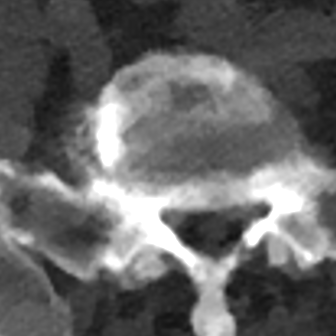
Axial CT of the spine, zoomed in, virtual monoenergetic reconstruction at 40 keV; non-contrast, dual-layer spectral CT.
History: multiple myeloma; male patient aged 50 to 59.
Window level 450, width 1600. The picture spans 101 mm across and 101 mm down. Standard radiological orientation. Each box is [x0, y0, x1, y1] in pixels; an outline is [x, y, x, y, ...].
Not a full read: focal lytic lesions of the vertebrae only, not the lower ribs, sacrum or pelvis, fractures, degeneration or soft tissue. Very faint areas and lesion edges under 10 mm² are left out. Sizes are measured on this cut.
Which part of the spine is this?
Region: lumbar spine.
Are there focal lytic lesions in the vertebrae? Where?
No lytic lesion is recorded on this cut.